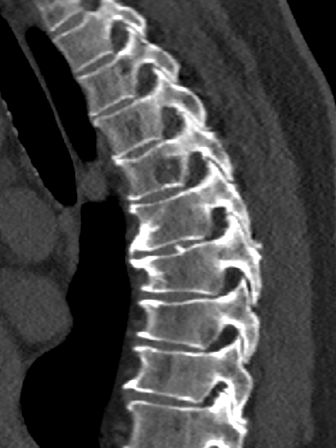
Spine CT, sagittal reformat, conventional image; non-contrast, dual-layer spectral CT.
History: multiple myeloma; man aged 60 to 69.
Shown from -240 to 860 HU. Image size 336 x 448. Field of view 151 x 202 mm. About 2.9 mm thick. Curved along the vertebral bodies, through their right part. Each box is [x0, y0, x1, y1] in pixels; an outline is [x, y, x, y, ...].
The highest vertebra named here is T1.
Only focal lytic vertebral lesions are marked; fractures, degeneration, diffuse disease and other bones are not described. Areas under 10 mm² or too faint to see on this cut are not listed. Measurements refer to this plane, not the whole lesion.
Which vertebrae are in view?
The image shows T1 to T10.
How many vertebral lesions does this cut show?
Seven osteolytic lesions.
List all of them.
0.7 x 0.5 cm osteolytic lesion, at [120, 60, 130, 74].
1.2 x 0.7 cm osteolytic lesion, at [125, 112, 141, 138]; about 70 HU inside.
1.4 x 1.1 cm osteolytic lesion, at [153, 157, 179, 182]; about 40 HU inside.
0.9 x 0.5 cm osteolytic lesion, at [162, 216, 180, 229].
0.6 x 0.4 cm osteolytic lesion, at [176, 311, 184, 323].
0.6 x 0.3 cm osteolytic lesion, at [206, 328, 213, 339].
1.4 x 0.6 cm osteolytic lesion, at [157, 355, 171, 383]; about 60 HU inside.